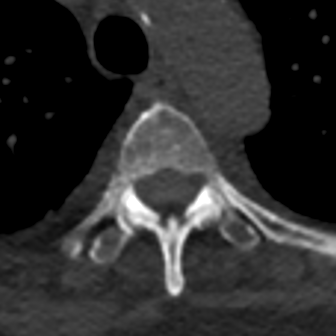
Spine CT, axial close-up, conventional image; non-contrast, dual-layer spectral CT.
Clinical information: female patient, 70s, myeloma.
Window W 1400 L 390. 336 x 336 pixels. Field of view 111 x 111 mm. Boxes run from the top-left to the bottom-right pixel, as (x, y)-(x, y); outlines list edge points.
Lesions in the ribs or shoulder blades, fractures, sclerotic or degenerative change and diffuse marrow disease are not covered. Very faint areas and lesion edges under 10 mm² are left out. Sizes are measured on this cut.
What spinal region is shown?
The slice lies in the thoracic spine.
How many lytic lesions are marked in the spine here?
One focal lytic lesion.
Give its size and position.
- 11 mm focal lytic lesion, outline (161, 112) (166, 112) (171, 117) (178, 118) (187, 124) (188, 130) (182, 132) (178, 126) (161, 126) (159, 124).